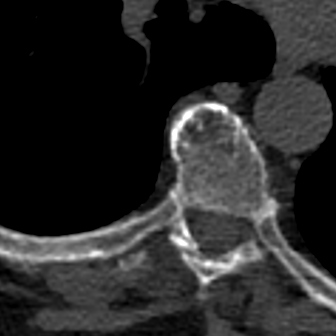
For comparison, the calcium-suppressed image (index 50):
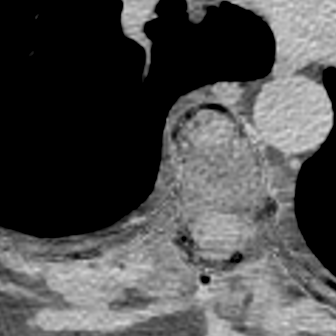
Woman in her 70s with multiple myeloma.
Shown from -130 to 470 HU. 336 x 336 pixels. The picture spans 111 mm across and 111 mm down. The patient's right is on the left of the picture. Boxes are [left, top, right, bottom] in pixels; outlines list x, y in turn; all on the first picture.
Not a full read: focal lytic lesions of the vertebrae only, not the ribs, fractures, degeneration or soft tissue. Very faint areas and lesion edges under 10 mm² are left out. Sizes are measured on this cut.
Top picture: axial CT slice, enlarged on the vertebra, 80 keV virtual monoenergetic image; non-contrast, dual-layer spectral CT.
The slice lies in the thoracic spine.
The slice cuts parts of T7 and T8.
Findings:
Focal osteolytic lesion, 14 by 10 mm, in 2 parts (size of the first), [185, 112, 228, 142] and [219, 142, 232, 153].
In all, one focal osteolytic lesion on this image.